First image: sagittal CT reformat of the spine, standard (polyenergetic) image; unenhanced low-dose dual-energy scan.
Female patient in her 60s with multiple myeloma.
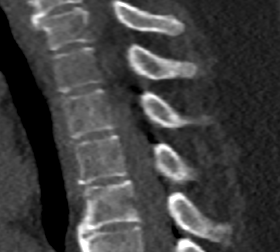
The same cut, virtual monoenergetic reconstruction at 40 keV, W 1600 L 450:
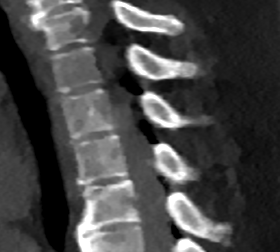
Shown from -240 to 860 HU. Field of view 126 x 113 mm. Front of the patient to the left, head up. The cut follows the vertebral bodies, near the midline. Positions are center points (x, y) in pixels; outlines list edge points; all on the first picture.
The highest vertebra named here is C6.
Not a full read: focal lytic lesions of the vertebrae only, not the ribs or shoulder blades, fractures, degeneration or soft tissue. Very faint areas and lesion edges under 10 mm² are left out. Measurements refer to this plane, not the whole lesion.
Vertebrae in view: C6 to T5.
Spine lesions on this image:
- Focal osteolytic lesion, 10 by 8 mm, at center (79, 27).